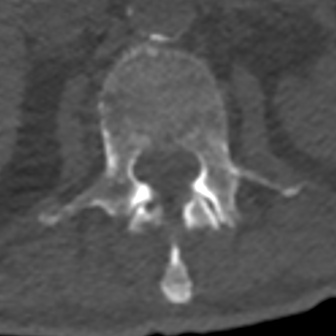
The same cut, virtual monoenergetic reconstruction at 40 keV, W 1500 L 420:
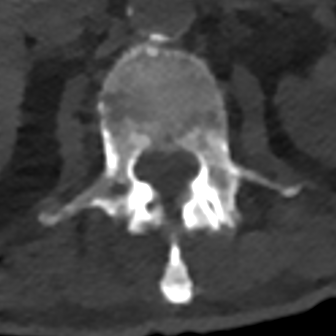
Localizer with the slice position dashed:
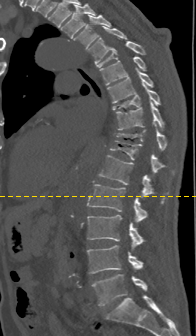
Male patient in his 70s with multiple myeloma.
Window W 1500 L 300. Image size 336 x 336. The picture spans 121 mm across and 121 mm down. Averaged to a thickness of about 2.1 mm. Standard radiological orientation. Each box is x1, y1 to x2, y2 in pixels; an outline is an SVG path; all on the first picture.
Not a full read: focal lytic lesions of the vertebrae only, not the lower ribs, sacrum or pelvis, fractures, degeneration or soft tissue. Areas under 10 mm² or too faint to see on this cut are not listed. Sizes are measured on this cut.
Top picture: axial CT of the spine, zoomed in, standard (polyenergetic) image; low-dose technique without contrast.
Levels in the slice: L1 and L2.
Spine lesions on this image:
Osteolytic lesion, 9 mm, at x1=104 y1=178 x2=127 y2=196.